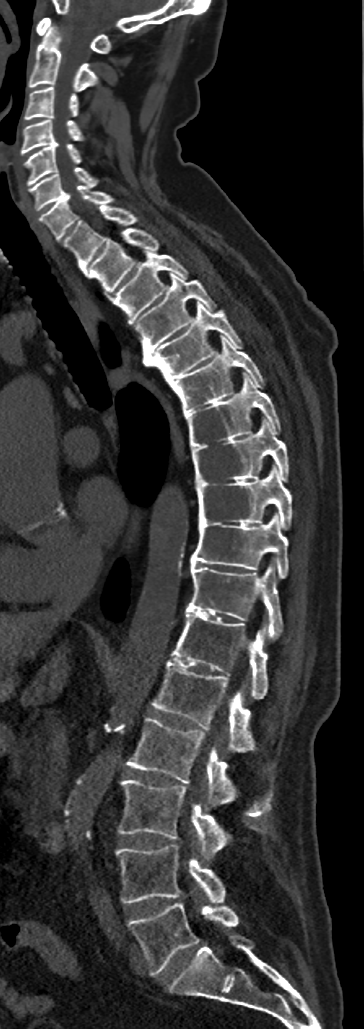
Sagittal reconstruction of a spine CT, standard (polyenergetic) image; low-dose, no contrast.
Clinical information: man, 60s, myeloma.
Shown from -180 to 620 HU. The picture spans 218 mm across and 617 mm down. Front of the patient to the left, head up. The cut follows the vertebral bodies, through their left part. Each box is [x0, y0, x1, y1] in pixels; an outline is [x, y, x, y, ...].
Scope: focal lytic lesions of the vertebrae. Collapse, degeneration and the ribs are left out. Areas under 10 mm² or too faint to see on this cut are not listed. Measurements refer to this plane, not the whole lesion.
The image shows C1 to L5.
Lesions:
Focal osteolytic lesion, 17 mm, at [153, 314, 169, 340]. 7 mm focal osteolytic lesion, at [162, 345, 173, 355]. Focal osteolytic lesion, 44 mm, outline [220, 408, 229, 412, 232, 422, 229, 425, 225, 418, 221, 420, 226, 435, 216, 440, 223, 445, 231, 445, 238, 451, 242, 469, 238, 474, 226, 478, 204, 478, 199, 452, 208, 445, 198, 442, 194, 435, 193, 422, 199, 412]. 30 mm focal osteolytic lesion, outline [215, 485, 238, 486, 244, 489, 248, 500, 248, 515, 222, 520, 207, 518, 204, 493, 208, 486]. 24 mm focal osteolytic lesion, outline [210, 526, 234, 529, 231, 551, 235, 553, 232, 557, 227, 555, 221, 557, 219, 554, 209, 554, 206, 551, 204, 548, 204, 534, 206, 528]. Focal osteolytic lesion, 6 mm, at [269, 535, 276, 542]. 33 mm focal osteolytic lesion, outline [208, 572, 226, 576, 227, 583, 230, 581, 229, 576, 252, 583, 248, 588, 248, 593, 239, 595, 234, 599, 235, 611, 223, 611, 214, 605, 211, 607, 201, 601, 199, 587, 204, 575]. 33 mm focal osteolytic lesion, outline [196, 618, 206, 624, 214, 624, 230, 630, 231, 642, 226, 647, 229, 660, 224, 660, 225, 664, 219, 665, 208, 662, 206, 659, 199, 659, 197, 654, 191, 656, 188, 649, 183, 647]. Focal osteolytic lesion, 31 mm, outline [175, 673, 186, 675, 188, 678, 217, 681, 220, 688, 217, 698, 212, 698, 202, 712, 196, 710, 183, 713, 181, 705, 173, 703, 171, 677]. 6 mm focal osteolytic lesion, at [142, 815, 148, 823].
Total: ten focal osteolytic lesions. The largest measures 44 mm.